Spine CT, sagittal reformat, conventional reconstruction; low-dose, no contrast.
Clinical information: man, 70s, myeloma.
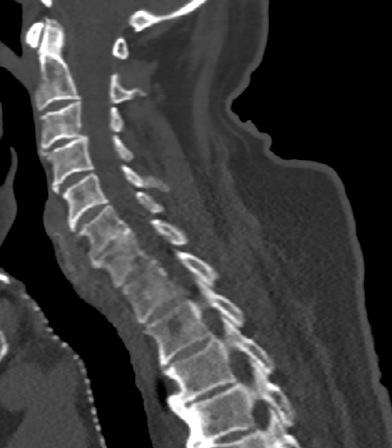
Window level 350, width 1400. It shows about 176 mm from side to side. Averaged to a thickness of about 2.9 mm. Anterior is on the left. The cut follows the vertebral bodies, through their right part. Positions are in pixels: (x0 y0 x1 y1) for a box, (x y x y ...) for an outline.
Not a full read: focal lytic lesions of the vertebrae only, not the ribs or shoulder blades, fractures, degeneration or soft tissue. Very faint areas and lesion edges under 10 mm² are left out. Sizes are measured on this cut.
Levels shown: C1 to T5.
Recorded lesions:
- 6 x 3 mm focal lytic lesion, in 2 parts (size of the first), (46 65 53 77) and (61 80 66 90).
- 5 x 4 mm focal lytic lesion, at (132 256 142 265).
- 8 x 6 mm focal lytic lesion, at (167 315 181 333).